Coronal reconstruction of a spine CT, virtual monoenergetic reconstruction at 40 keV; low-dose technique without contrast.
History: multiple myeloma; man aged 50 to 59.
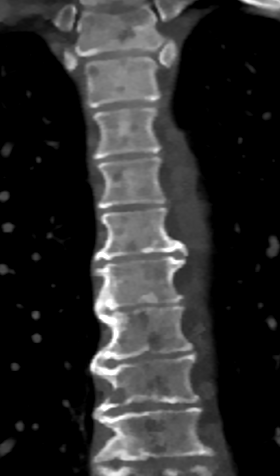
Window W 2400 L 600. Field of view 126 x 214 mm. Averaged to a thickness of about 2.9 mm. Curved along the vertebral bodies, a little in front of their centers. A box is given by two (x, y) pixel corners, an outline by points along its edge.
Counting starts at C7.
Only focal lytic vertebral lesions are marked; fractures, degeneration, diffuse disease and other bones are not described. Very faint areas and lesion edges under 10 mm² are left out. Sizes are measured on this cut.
The image shows C7 to T10.
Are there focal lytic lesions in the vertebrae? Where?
| Label | Size on this cut | Position |
|---|---|---|
| focal osteolytic lesion | 5 by 3 mm | (88, 67)-(98, 74) |
| focal osteolytic lesion | 7 by 4 mm | (113, 169)-(123, 181) |
| focal osteolytic lesion | 5 by 4 mm | (126, 242)-(136, 250) |
| focal osteolytic lesion | 8 by 6 mm | seen as 2 separate areas, of which the first was measured, (147, 333)-(163, 349) and (137, 311)-(148, 325) |
| focal osteolytic lesion | 8 by 6 mm | (110, 388)-(126, 402) |
| focal osteolytic lesion | 7 by 5 mm | (157, 382)-(169, 395) |
| focal osteolytic lesion | 9 by 5 mm | (145, 420)-(163, 431) |
| focal osteolytic lesion | 8 by 4 mm | (151, 445)-(167, 454) |
| focal osteolytic lesion | partly visible | (180, 472)-(197, 475) |